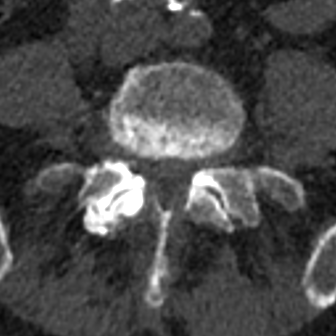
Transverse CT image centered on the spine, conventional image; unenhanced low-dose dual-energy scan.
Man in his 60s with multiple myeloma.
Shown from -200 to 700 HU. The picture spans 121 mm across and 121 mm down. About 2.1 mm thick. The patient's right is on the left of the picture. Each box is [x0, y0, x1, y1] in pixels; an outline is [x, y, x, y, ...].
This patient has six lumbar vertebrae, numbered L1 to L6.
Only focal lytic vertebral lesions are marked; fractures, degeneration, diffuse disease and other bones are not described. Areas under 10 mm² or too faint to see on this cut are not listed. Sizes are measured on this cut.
The slice lies in the lumbar spine.
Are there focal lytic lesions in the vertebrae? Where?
No lytic lesion was outlined on this cut.